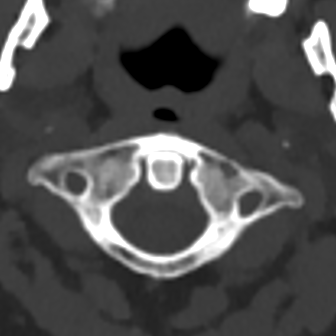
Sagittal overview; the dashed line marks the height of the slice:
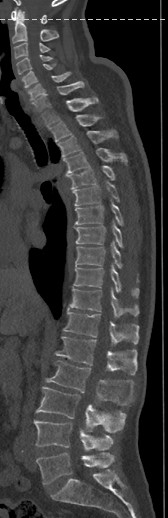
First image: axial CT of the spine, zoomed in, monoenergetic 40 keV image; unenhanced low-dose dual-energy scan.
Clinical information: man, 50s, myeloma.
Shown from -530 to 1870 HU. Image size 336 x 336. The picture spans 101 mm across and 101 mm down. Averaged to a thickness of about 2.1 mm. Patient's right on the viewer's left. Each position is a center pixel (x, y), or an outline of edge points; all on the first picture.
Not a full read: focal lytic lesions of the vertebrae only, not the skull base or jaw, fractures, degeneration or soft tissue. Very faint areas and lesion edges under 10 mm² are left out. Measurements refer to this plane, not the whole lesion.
The slice cuts parts of C1 and C2.
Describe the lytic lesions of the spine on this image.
No lytic lesion was outlined on this cut.